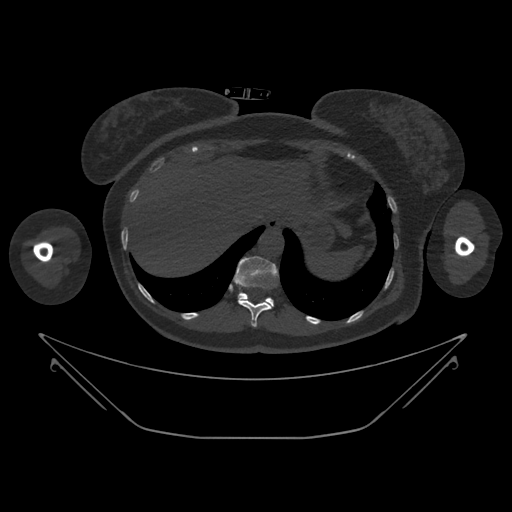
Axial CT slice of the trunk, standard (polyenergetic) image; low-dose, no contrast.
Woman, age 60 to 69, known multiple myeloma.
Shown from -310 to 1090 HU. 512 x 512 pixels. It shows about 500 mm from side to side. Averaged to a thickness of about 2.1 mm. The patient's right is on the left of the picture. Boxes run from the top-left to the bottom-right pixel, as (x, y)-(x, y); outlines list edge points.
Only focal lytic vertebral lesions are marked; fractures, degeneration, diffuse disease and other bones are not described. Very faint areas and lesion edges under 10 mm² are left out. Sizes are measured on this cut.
The slice lies in the thoracic spine.
The slice cuts parts of T11 and T12.
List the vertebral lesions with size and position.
No lytic lesion was outlined on this cut.